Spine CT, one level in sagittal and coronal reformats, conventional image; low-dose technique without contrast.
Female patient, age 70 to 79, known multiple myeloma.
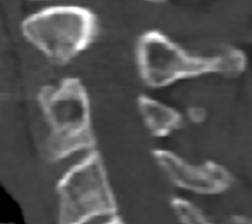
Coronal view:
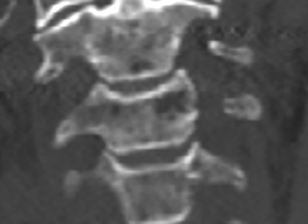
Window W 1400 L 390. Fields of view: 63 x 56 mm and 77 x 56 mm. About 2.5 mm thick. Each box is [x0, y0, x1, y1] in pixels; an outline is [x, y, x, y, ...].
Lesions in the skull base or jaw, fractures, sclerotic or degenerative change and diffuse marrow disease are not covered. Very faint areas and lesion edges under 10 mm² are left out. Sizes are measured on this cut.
Cervical spine.
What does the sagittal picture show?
7 x 5 mm osteolytic lesion, at [56, 100, 82, 118].
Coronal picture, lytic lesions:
Osteolytic lesion, 9 x 5 mm, at [155, 91, 185, 113].
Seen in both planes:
The lesion at [56, 100, 82, 118] (sagittal) is the one at [155, 91, 185, 113] (coronal): 7 mm front to back, 8 mm side to side, 6 mm tall.